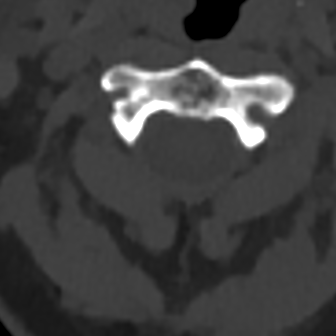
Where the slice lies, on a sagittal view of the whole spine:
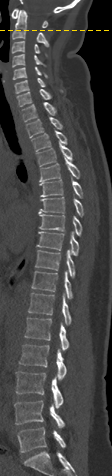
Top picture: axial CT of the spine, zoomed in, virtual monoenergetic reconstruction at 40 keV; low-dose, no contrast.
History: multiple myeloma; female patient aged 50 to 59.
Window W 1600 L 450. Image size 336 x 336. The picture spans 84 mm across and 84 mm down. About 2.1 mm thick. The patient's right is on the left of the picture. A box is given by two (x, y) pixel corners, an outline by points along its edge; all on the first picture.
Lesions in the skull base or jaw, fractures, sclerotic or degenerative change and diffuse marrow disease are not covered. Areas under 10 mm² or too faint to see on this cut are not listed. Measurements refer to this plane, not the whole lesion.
This is C2.
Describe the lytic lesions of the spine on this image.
- 11 x 8 mm osteolytic lesion, at (172, 72)-(215, 103).